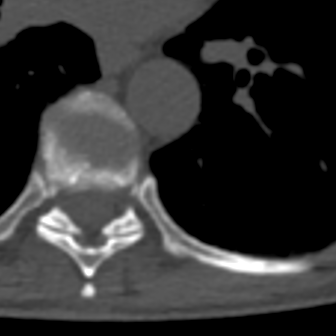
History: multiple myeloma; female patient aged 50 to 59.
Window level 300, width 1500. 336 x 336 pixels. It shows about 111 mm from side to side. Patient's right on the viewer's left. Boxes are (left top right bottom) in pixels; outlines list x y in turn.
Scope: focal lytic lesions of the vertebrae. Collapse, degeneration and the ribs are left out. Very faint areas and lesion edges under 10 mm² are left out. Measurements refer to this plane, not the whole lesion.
Transverse CT image centered on the spine, conventional reconstruction; low-dose, no contrast.
Thoracic spine.
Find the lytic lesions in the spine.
No lytic lesion is recorded on this cut.